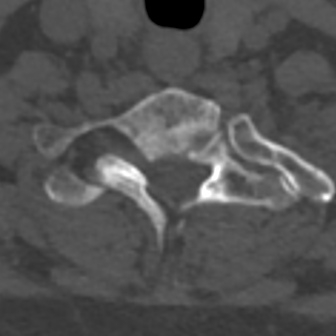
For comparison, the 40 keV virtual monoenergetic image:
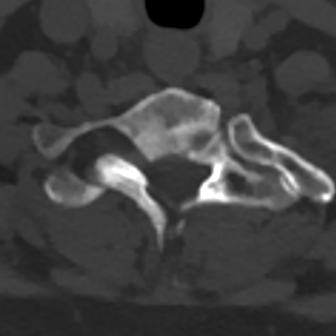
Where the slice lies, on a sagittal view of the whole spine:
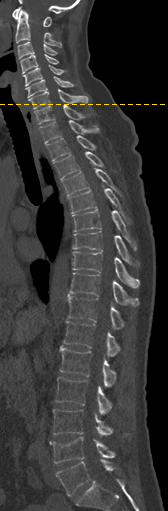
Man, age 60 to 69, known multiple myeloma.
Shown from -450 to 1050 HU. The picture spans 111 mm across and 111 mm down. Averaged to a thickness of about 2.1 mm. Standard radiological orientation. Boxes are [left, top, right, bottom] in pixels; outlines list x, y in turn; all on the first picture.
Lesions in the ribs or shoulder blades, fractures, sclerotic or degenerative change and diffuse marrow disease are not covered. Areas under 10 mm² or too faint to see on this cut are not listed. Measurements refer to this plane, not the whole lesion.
Top picture: spine CT, axial close-up, conventional image; unenhanced low-dose dual-energy scan.
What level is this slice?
Levels in the slice: C7 and T1.
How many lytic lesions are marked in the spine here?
One lytic lesion.
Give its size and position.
7 x 4 mm lytic lesion, at [229, 174, 245, 190].